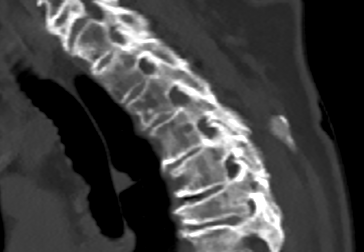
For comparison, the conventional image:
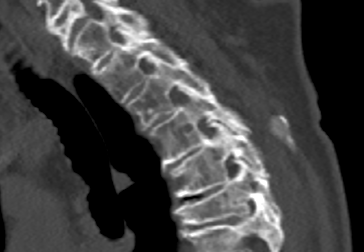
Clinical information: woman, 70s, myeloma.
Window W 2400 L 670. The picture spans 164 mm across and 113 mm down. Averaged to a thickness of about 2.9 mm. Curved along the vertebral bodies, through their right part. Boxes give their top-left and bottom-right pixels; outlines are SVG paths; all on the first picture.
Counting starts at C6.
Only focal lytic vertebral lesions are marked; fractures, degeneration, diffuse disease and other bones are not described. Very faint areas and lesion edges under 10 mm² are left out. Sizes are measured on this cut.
Top picture: sagittal CT reformat of the spine, virtual monoenergetic reconstruction at 40 keV; low-dose technique without contrast.
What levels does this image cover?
The image shows C6 to T7.
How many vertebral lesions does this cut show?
Three focal lytic lesions.
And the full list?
Focal lytic lesion, partly visible, at x1=50 y1=0 x2=60 y2=11.
Focal lytic lesion, 7 mm, at x1=93 y1=28 x2=103 y2=42.
Focal lytic lesion, 10 mm, at x1=135 y1=95 x2=157 y2=109.